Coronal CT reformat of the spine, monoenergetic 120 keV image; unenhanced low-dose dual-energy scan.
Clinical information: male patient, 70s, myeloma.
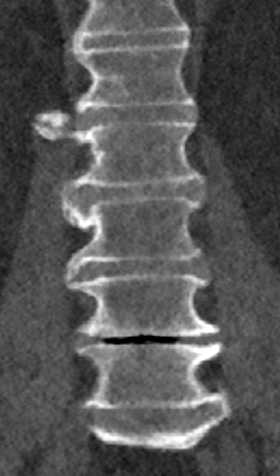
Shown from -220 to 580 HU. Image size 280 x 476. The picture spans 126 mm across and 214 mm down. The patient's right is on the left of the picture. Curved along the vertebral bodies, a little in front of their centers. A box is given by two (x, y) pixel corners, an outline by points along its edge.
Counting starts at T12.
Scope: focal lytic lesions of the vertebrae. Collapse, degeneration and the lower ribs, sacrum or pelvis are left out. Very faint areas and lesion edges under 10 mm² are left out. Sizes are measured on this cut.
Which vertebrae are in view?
Levels shown: T12 to L5.
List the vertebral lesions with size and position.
- Focal lytic lesion, 8 x 6 mm, at (139, 5)-(155, 19).
- Focal lytic lesion, 8 x 6 mm, at (111, 152)-(125, 169).
- Focal lytic lesion, 5 x 3 mm, at (158, 212)-(167, 219).